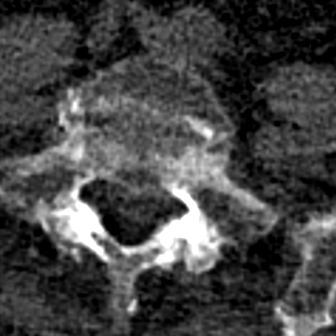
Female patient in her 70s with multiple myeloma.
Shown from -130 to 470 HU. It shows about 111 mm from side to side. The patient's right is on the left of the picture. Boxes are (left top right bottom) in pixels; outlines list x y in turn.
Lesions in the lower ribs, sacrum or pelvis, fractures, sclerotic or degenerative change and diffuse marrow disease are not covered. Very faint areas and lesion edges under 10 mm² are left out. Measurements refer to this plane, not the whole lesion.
Axial CT of the spine, zoomed in, standard (polyenergetic) image; non-contrast, dual-layer spectral CT.
Lumbar spine.
Vertebra: (68 60 226 140).
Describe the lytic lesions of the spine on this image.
No lytic lesion is recorded on this cut.